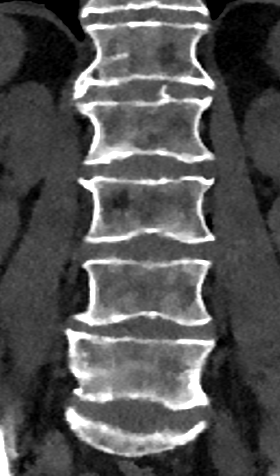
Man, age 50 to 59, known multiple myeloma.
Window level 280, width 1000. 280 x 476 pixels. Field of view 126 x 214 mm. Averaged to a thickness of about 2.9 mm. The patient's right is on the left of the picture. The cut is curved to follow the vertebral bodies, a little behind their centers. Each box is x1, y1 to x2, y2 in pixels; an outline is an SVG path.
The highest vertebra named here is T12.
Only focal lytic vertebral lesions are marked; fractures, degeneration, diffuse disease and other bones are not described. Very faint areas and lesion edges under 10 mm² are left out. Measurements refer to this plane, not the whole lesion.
Coronal CT reformat of the spine, virtual monoenergetic reconstruction at 40 keV; non-contrast, dual-layer spectral CT.
Vertebrae in view: T12 to L5.
Spine lesions on this image:
Lytic lesion, 5 mm, at x1=93 y1=69 x2=98 y2=79. 18 mm lytic lesion, outline M169 43L174 44L176 48L173 53L174 57L178 59L180 63L189 66V69L184 68L183 71L177 72L176 63H172L169 66H162L160 64L157 48L164 45L167 46Z. Lytic lesion, 10 mm, at x1=109 y1=190 x2=128 y2=208. 9 mm lytic lesion, at x1=184 y1=286 x2=194 y2=304.
In all, four lytic lesions on this image. Largest: 18 mm.